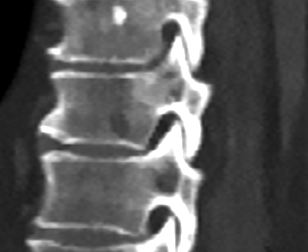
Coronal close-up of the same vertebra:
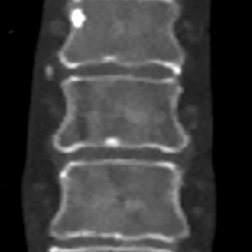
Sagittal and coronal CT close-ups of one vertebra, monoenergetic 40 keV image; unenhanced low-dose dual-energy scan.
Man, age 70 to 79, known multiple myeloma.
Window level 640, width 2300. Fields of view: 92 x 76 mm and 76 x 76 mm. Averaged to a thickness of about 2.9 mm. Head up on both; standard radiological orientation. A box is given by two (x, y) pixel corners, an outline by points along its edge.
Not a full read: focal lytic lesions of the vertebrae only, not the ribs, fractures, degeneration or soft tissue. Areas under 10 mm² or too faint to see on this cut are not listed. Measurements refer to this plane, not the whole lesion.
Region: thoracic spine.
The pictures are centered on T9. Also in view: T8, T10 and T11.
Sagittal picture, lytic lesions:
Focal lytic lesion, 9 mm, at (110, 109)-(128, 137).
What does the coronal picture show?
8 mm focal lytic lesion, at (76, 115)-(88, 140).
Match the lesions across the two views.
The lesion at (110, 109)-(128, 137) (sagittal) is the one at (76, 115)-(88, 140) (coronal): 6 mm front to back, 4 mm side to side, 8 mm tall.